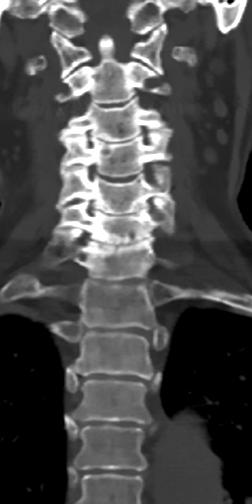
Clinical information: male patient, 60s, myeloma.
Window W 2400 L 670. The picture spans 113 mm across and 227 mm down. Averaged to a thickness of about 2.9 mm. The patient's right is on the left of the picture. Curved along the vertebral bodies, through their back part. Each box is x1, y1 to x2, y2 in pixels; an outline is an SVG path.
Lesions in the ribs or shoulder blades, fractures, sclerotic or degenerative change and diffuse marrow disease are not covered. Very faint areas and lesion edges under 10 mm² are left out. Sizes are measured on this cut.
Coronal reconstruction of a spine CT, monoenergetic 40 keV image; non-contrast, dual-layer spectral CT.
The image shows C1 to T5.
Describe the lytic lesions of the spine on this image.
No focal lytic lesion is marked on this image.